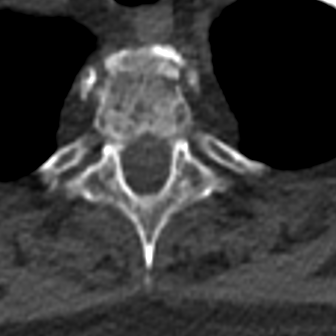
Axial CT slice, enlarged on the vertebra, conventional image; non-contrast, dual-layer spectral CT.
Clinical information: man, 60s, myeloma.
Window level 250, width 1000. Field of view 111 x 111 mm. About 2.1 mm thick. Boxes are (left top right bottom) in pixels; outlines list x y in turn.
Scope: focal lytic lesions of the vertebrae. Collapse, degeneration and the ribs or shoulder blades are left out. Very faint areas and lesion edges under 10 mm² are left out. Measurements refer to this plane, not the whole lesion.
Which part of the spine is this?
The slice lies in the thoracic spine.
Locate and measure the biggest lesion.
- Osteolytic lesion, 5 mm, at (164 80 178 90).